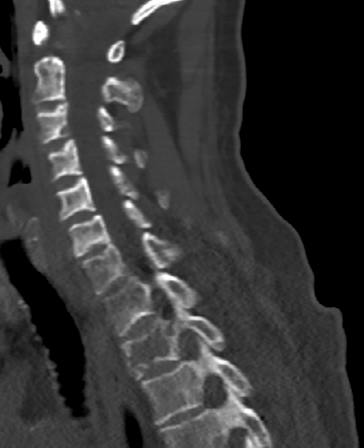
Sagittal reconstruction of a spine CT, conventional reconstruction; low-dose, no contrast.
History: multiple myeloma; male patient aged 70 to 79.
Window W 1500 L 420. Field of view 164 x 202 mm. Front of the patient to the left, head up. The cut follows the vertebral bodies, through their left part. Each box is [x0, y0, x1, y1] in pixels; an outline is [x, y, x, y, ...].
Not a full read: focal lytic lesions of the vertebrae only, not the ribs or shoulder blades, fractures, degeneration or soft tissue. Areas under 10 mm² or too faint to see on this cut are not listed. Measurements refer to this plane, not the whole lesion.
Vertebrae in view: C1 to T4.
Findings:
19 mm lytic lesion, outline [157, 330, 164, 337, 166, 342, 168, 349, 166, 354, 155, 356, 150, 361, 133, 363, 133, 345, 142, 344, 148, 337, 155, 335].
Summary: one lytic lesion.